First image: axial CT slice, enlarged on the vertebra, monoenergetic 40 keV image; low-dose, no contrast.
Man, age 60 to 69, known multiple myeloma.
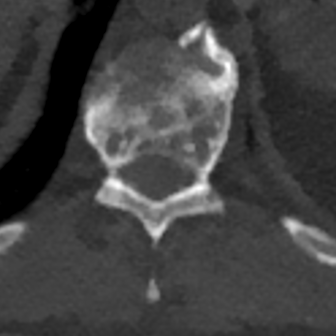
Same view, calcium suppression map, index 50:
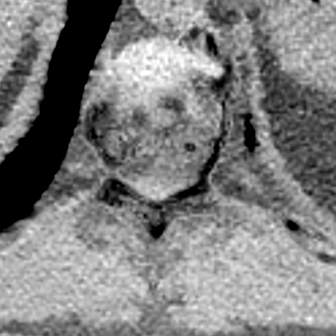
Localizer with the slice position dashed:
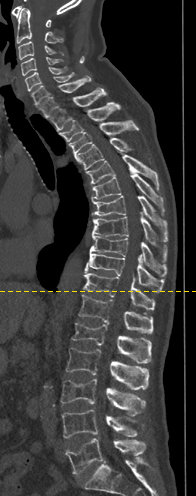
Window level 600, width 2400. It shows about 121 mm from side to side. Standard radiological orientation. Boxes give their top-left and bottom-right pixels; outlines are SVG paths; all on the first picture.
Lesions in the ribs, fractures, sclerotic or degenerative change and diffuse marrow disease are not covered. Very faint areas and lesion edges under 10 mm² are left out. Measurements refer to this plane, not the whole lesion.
The slice passes through T11.
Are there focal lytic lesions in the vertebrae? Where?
[{"label": "osteolytic lesion", "size": "1.4 x 0.9 cm", "location": "seen as 3 separate areas, of which the first was measured, x1=192 y1=125 x2=216 y2=160, x1=106 y1=130 x2=121 y2=153 and x1=125 y1=127 x2=133 y2=139"}]